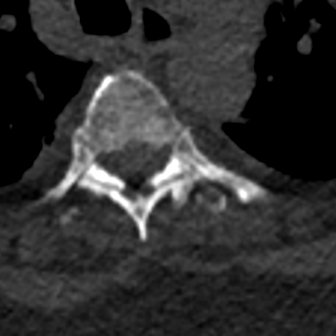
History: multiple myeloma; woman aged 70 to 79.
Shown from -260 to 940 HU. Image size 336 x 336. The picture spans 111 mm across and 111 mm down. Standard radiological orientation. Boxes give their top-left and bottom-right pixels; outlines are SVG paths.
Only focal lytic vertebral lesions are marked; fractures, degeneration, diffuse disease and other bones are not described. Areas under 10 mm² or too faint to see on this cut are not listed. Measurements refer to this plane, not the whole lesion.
Spine CT, axial close-up, conventional reconstruction; low-dose, no contrast.
Thoracic spine.
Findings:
6 x 5 mm osteolytic lesion, at x1=140 y1=88 x2=154 y2=104.
Summary: one osteolytic lesion.